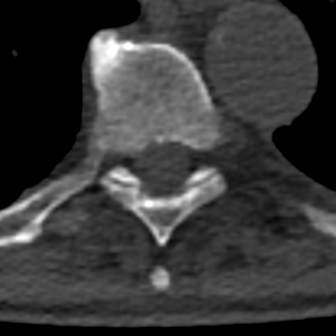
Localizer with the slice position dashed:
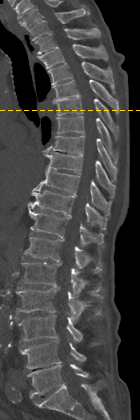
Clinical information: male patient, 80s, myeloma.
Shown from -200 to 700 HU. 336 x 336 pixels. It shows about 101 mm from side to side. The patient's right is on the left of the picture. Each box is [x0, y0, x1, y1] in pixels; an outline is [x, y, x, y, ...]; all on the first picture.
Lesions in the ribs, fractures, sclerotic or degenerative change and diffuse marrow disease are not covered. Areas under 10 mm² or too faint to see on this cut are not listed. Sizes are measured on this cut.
First image: axial CT slice, enlarged on the vertebra, standard (polyenergetic) image; low-dose, no contrast.
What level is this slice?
The slice cuts parts of T5 and T6.
Vertebra: [91, 41, 223, 245].
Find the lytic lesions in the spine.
No focal lytic lesion is marked on this image.